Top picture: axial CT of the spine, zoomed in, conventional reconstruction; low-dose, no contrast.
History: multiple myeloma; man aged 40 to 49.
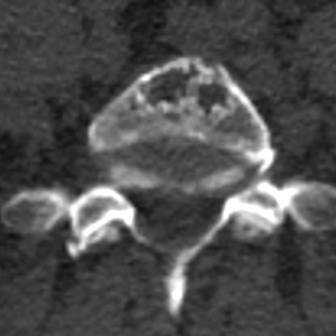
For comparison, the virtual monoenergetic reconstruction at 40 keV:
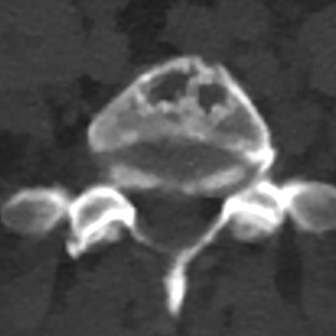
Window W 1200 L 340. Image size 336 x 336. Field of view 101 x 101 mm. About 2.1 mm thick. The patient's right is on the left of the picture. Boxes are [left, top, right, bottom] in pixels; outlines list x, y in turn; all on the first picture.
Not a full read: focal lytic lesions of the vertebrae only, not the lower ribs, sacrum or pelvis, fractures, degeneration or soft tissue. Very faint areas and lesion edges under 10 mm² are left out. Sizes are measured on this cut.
Region: lumbar spine.
The vertebra's cross-section is at [89, 58, 275, 242].
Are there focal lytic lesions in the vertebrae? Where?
Focal lytic lesion, 13 x 8 mm, seen as 2 separate areas, of which the first was measured, [150, 71, 188, 101] and [199, 84, 224, 110].